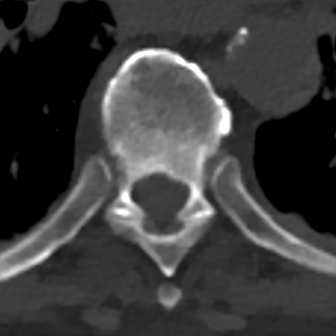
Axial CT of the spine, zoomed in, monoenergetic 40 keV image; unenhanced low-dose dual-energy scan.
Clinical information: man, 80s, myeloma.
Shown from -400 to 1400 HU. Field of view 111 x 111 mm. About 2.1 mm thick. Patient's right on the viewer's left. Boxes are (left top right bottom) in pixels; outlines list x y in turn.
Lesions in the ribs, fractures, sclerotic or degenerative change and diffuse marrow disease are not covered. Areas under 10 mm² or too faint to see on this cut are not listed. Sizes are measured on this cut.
The slice lies in the thoracic spine.
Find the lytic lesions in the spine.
No lytic lesion is recorded on this cut.